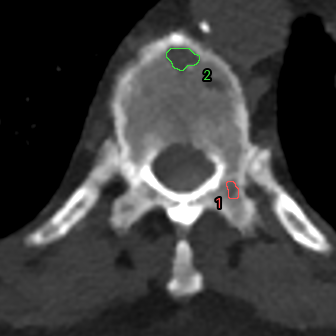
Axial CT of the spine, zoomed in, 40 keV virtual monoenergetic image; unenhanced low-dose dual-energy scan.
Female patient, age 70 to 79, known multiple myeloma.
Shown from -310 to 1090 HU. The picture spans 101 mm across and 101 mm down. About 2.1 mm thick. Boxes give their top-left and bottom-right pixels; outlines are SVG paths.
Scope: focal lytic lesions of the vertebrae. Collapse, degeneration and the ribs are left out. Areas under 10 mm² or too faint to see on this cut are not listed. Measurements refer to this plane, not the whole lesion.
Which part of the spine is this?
Region: thoracic spine.
Levels in the slice: T10 and T11.
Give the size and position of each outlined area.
1. 0.5 x 0.3 cm lytic lesion, at x1=227 y1=182 x2=237 y2=197.
2. 1.0 x 0.6 cm lytic lesion, at x1=167 y1=49 x2=198 y2=69.